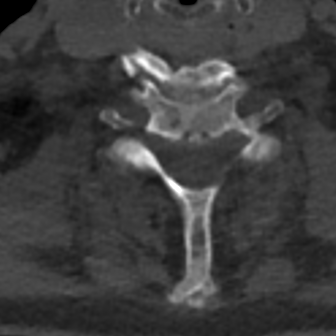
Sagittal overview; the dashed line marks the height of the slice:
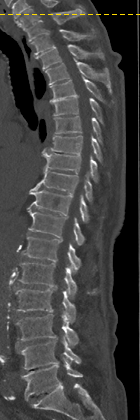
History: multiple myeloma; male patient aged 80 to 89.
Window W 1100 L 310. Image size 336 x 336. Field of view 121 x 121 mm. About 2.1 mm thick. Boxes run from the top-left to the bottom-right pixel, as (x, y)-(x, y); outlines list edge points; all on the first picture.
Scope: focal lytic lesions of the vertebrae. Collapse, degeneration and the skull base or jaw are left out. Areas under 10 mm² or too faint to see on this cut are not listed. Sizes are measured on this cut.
First image: axial CT slice, enlarged on the vertebra, conventional image; low-dose technique without contrast.
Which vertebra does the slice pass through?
The slice cuts parts of C5, C6 and C7.
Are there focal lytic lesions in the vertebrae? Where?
No lytic lesion was outlined on this cut.